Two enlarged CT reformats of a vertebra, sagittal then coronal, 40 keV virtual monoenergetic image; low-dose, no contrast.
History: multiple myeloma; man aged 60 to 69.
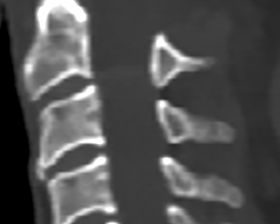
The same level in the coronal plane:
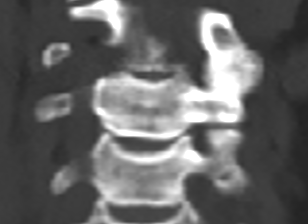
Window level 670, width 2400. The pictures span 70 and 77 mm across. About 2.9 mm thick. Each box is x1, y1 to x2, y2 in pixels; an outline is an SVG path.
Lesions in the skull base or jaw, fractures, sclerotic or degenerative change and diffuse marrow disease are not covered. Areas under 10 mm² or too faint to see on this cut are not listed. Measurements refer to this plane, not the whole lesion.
Cervical spine.
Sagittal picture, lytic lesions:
No lytic lesion was outlined on this cut.
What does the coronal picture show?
No lytic lesion was outlined on this cut.